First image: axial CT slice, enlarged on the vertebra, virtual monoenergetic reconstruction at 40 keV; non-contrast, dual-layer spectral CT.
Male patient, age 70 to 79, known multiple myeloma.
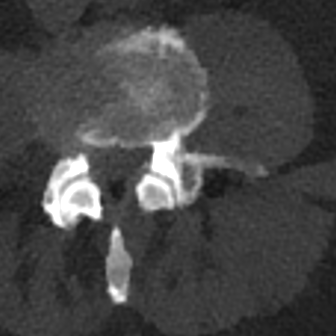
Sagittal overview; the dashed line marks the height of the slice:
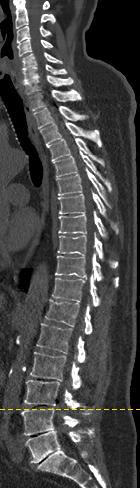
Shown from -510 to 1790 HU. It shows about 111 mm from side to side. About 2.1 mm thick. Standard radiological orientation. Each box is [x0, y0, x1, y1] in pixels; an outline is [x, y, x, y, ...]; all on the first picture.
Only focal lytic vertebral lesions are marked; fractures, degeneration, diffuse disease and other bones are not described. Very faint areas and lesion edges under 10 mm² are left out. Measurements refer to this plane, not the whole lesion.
Levels in the slice: L3 and L4.
Findings:
No lytic lesion is recorded on this cut.